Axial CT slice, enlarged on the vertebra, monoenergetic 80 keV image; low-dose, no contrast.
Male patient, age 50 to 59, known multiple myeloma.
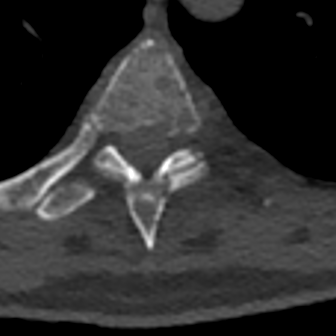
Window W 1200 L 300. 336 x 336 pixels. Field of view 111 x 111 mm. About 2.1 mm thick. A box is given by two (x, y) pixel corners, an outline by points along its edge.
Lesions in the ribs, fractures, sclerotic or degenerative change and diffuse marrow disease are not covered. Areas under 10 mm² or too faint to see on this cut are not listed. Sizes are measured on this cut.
The slice lies in the thoracic spine.
Levels in the slice: T5 and T6.
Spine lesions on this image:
Focal osteolytic lesion, 5 by 4 mm, at (150, 43)-(164, 54). 6 by 5 mm focal osteolytic lesion, at (156, 75)-(170, 89). Focal osteolytic lesion, 6 by 5 mm, at (177, 108)-(194, 125).
Total: three focal osteolytic lesions.